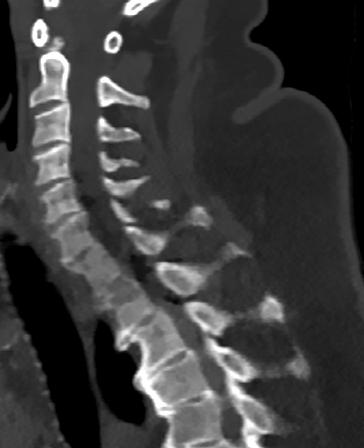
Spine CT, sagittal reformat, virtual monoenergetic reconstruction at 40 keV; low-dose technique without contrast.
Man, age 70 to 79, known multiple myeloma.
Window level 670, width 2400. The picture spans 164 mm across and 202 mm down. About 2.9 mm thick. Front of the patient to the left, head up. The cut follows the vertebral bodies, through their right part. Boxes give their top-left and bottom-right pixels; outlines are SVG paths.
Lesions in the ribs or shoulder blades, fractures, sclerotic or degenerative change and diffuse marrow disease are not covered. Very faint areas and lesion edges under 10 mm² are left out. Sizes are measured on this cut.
Levels shown: C1 to T5.
Levels:
C1: x1=31 y1=19 x2=121 y2=52
C2: x1=28 y1=51 x2=149 y2=108
C3: x1=33 y1=100 x2=140 y2=146
C4: x1=34 y1=144 x2=131 y2=183
C5: x1=41 y1=177 x2=147 y2=222
C6: x1=52 y1=199 x2=169 y2=264
C7: x1=69 y1=206 x2=210 y2=294
T1: x1=102 y1=251 x2=242 y2=344
T2: x1=120 y1=298 x2=282 y2=387
T3: x1=141 y1=339 x2=307 y2=413
T4: x1=161 y1=379 x2=275 y2=447
T5: x1=207 y1=427 x2=262 y2=447
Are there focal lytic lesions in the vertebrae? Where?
No lytic lesion was outlined on this cut.